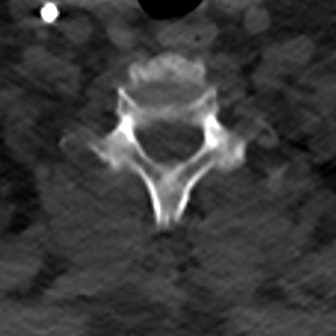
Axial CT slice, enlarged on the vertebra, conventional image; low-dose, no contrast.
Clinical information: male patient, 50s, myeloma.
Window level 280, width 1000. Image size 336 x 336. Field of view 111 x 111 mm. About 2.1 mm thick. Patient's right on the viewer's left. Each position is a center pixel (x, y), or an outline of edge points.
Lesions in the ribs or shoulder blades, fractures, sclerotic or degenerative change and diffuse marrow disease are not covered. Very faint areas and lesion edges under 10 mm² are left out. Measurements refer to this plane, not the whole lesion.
Cervical spine.
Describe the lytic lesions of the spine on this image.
No lytic lesion is recorded on this cut.